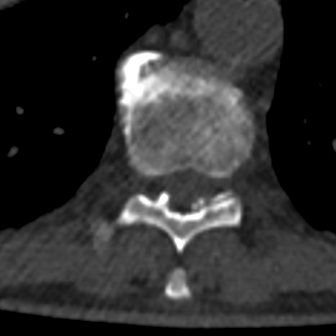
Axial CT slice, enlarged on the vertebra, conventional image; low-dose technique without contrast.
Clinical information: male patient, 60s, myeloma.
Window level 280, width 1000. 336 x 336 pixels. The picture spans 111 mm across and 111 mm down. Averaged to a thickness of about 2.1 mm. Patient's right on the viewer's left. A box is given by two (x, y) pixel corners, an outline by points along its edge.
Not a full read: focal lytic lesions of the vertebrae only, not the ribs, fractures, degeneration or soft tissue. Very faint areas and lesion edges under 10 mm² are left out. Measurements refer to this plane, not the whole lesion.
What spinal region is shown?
Region: thoracic spine.
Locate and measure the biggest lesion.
No lytic lesion is recorded on this cut.